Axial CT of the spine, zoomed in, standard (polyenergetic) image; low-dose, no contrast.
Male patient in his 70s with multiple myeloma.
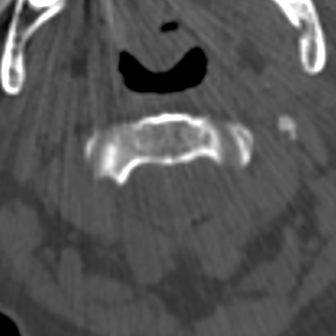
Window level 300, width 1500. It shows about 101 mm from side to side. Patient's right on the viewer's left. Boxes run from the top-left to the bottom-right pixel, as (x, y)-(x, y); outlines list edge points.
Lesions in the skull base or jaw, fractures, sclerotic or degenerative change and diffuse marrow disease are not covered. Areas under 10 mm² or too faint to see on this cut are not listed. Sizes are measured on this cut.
The slice cuts parts of C1 and C2.
The vertebra's cross-section is at (97, 114)-(223, 184).
Recorded lesions:
No lytic lesion is recorded on this cut.